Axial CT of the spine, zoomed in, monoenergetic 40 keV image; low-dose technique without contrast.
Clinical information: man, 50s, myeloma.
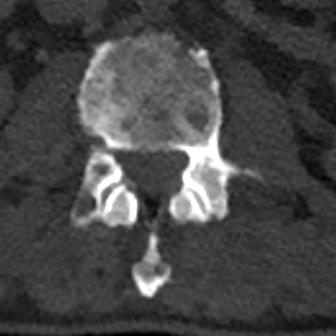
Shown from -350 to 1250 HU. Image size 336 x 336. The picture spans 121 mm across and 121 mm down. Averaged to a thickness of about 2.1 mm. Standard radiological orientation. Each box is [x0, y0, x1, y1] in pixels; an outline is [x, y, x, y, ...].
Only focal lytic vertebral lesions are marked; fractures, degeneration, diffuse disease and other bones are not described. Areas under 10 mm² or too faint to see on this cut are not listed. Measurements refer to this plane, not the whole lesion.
The slice lies in the lumbar spine.
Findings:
| Label | Size on this cut | Position |
|---|---|---|
| focal osteolytic lesion | 7 x 3 mm | [157, 103, 164, 121] |
| focal osteolytic lesion | 9 x 6 mm | [173, 44, 189, 68] |
| focal osteolytic lesion | 10 x 8 mm | [186, 107, 208, 130] |